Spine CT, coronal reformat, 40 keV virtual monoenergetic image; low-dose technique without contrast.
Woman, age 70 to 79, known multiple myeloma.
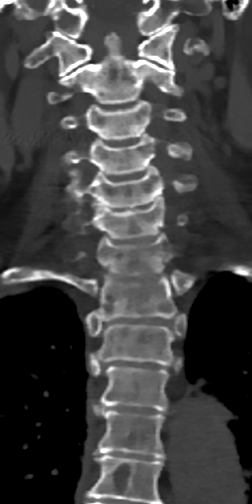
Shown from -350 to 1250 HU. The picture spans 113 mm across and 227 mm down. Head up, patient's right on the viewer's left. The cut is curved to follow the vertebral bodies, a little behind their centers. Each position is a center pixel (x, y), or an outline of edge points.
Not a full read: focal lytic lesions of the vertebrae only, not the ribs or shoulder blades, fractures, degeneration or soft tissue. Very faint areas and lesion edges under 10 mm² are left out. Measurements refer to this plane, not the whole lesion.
Levels shown: C1 to T5.
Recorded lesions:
8 mm focal lytic lesion, at center (109, 304). Focal lytic lesion, 10 mm, at center (138, 438). Focal lytic lesion, 14 mm, at center (121, 478).
Total: three focal lytic lesions. The largest measures 14 mm.